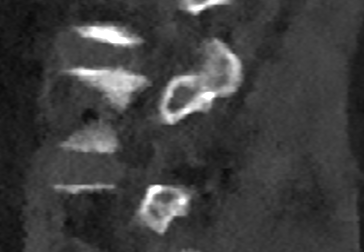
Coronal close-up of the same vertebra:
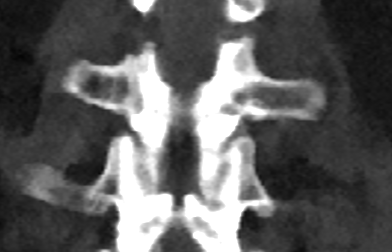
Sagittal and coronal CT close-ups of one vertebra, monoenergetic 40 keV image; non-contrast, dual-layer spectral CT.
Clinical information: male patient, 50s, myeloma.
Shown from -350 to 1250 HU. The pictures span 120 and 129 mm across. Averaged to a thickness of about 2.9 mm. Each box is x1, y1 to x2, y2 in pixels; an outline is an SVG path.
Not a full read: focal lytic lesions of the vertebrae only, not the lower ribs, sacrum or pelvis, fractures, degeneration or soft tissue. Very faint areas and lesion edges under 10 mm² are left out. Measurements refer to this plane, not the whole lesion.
The pictures show the lumbar spine.
Centered on L3. Also in view: L2 and L4.
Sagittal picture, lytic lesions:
10 mm lytic lesion, outline M179 87H187L195 92L181 107L171 111L168 105L173 93Z.
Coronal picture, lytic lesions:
4 mm lytic lesion, at x1=235 y1=93 x2=245 y2=103.
15 mm lytic lesion, outline M261 87L289 90L300 103L297 106L285 105L281 108L265 106L255 95Z.
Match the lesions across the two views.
Sagittal x1=168 y1=87 x2=195 y2=111 matches coronal x1=255 y1=87 x2=300 y2=108; AP 9 mm, transverse 15 mm, craniocaudal 8 mm.